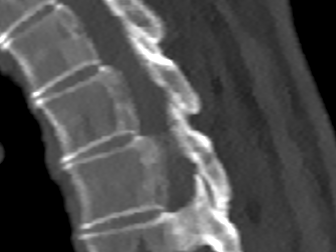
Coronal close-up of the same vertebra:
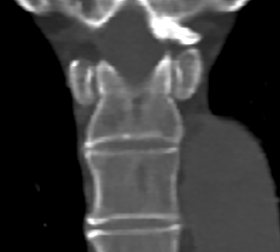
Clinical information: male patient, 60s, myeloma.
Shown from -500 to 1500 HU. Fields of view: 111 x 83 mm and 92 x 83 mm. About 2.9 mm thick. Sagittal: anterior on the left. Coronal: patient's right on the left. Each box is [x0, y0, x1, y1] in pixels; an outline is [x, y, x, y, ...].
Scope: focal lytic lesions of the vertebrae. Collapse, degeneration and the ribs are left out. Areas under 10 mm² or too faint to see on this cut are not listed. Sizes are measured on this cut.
Sagittal and coronal CT close-ups of one vertebra, virtual monoenergetic reconstruction at 40 keV; unenhanced low-dose dual-energy scan.
The pictures show the thoracic spine.
The pictures are centered on T5. Neighbors in view: T3, T4, T6 and T7.
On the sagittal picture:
- Focal osteolytic lesion, 0.8 x 0.3 cm, at [107, 104, 115, 128].
- Focal osteolytic lesion, partly visible, at [137, 238, 150, 251].
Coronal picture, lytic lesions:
Focal osteolytic lesion, 0.9 x 0.6 cm, at [103, 104, 125, 128].
Focal osteolytic lesion, 0.8 x 0.4 cm, at [133, 168, 146, 190].
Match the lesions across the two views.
The lesion at [107, 104, 115, 128] (sagittal) is the one at [103, 104, 125, 128] (coronal): 3 mm front to back, 7 mm side to side, 8 mm tall.